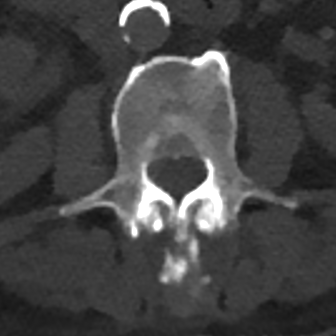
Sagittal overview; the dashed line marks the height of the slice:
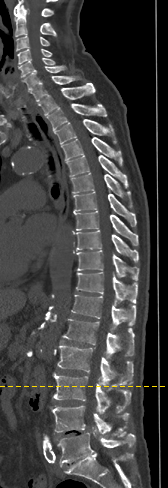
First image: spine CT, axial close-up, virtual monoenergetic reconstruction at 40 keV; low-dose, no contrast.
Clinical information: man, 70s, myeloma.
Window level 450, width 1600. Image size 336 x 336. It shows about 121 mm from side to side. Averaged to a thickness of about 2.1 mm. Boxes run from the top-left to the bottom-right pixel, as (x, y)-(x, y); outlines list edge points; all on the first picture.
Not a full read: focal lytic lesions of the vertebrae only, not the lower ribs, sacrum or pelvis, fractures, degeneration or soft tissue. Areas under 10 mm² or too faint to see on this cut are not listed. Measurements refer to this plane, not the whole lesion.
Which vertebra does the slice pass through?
The slice cuts parts of L2 and L3.
L3 lies at (59, 52)-(294, 236).
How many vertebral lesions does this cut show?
No lytic lesion was outlined on this cut.